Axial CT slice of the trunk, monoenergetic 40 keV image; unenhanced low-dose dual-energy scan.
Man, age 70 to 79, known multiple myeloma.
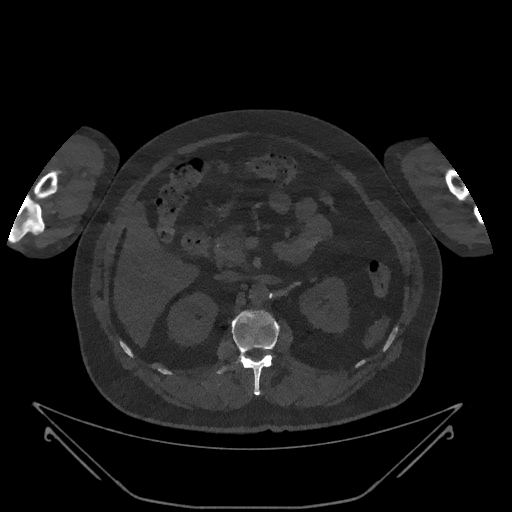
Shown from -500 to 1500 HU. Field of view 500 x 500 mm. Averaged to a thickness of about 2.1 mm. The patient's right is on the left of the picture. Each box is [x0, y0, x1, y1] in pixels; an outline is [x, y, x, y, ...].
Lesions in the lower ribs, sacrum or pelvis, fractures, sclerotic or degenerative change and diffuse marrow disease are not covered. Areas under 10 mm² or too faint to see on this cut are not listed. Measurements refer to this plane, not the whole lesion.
Region: lumbar spine.
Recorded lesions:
No focal lytic lesion is marked on this image.